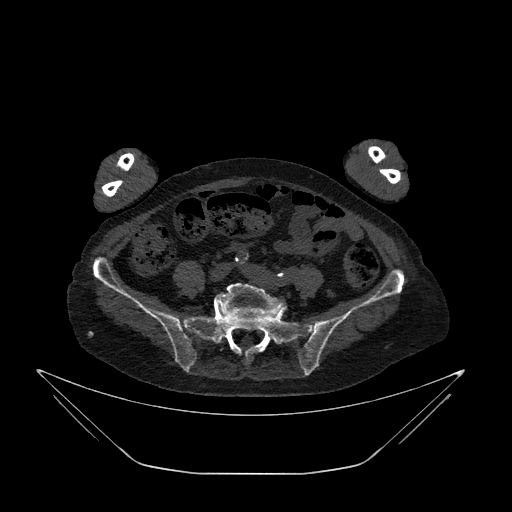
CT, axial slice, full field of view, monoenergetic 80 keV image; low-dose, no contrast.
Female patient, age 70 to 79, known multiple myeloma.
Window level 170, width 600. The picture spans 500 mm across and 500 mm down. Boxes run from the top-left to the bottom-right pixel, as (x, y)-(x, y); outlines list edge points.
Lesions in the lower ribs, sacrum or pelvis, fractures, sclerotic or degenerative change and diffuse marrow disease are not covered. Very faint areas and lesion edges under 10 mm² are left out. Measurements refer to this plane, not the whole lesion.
Region: lumbar spine.
The vertebra's cross-section is at (216, 283)-(281, 314).
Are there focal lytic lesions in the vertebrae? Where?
No focal lytic lesion is marked on this image.